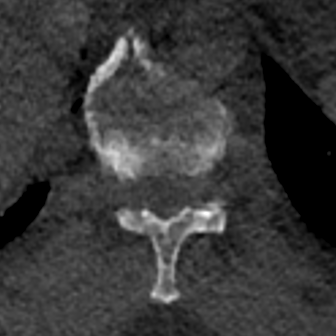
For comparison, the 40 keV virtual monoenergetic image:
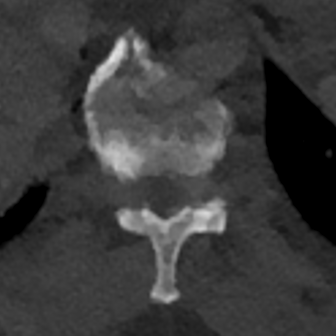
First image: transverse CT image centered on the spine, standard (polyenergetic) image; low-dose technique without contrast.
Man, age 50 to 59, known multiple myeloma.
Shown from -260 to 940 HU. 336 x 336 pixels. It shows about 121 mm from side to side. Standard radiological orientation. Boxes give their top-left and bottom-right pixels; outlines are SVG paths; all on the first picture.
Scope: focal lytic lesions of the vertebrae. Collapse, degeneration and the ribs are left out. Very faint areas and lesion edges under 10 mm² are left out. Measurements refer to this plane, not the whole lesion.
Region: thoracic spine.
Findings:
No focal lytic lesion is marked on this image.